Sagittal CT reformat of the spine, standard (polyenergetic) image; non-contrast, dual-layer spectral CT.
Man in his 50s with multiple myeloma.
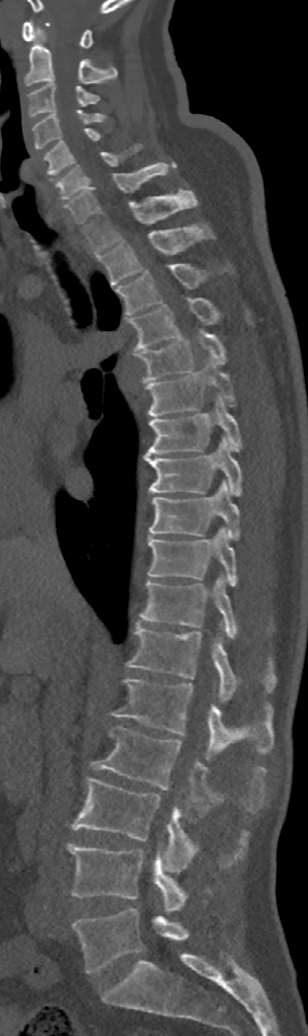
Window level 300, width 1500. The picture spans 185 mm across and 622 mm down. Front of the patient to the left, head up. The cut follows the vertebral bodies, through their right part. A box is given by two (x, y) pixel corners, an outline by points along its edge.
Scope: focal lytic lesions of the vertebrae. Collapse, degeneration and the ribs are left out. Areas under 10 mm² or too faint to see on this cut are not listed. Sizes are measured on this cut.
Levels shown: C1 to L5.
Vertebrae:
C1: (24, 22)-(93, 47)
C2: (25, 45)-(117, 85)
C3: (29, 83)-(99, 116)
C4: (32, 110)-(105, 148)
C5: (44, 128)-(101, 174)
C6: (54, 143)-(141, 199)
C7: (64, 162)-(174, 223)
T1: (82, 189)-(197, 253)
T2: (97, 224)-(213, 285)
T3: (115, 264)-(229, 314)
T4: (128, 298)-(249, 350)
T5: (136, 329)-(226, 381)
T6: (146, 360)-(234, 415)
T7: (146, 397)-(241, 456)
T8: (145, 438)-(241, 495)
T9: (149, 481)-(239, 539)
T10: (147, 528)-(237, 585)
T11: (139, 578)-(237, 638)
T12: (126, 624)-(275, 701)
L1: (112, 679)-(273, 759)
L2: (91, 727)-(265, 814)
L3: (71, 778)-(249, 872)
L4: (66, 843)-(185, 912)
L5: (72, 909)-(189, 972)
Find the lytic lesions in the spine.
6 by 4 mm lytic lesion, at (43, 88)-(50, 97). Lytic lesion, 5 by 3 mm, at (40, 133)-(44, 140). Lytic lesion, 9 by 7 mm, at (183, 422)-(195, 433); attenuation near 30 HU. Lytic lesion, 5 by 3 mm, at (178, 504)-(185, 508). 4 by 3 mm lytic lesion, at (172, 547)-(177, 552). 7 by 5 mm lytic lesion, at (184, 590)-(191, 601).
Total: six lytic lesions.